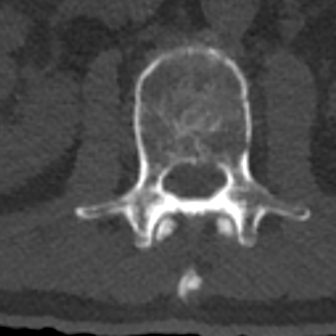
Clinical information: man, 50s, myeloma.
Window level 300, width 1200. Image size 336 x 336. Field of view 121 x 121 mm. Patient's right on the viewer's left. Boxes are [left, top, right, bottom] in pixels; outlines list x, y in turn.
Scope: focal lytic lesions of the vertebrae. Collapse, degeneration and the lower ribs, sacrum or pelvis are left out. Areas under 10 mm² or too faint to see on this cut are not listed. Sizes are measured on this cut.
Spine CT, axial close-up, monoenergetic 80 keV image; non-contrast, dual-layer spectral CT.
Lumbar spine.
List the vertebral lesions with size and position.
Focal lytic lesion, 19 by 16 mm, seen as 4 separate areas, of which the first was measured, outline [160, 65, 170, 65, 171, 73, 179, 77, 177, 86, 170, 89, 174, 97, 192, 100, 192, 103, 181, 114, 169, 112, 162, 101, 149, 103, 141, 100, 144, 81], [204, 120, 248, 163], [141, 113, 168, 164] and outline [199, 54, 205, 57, 206, 66, 209, 68, 221, 63, 235, 77, 240, 87, 239, 91, 234, 93, 227, 88, 222, 76, 211, 77, 200, 90, 197, 90, 196, 71, 198, 68, 194, 57]. 7 by 3 mm focal lytic lesion, at [183, 136, 192, 154].
Total: two focal lytic lesions. The largest measures 19 by 16 mm.